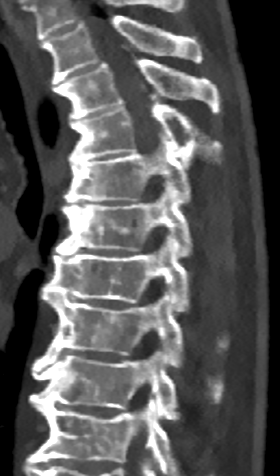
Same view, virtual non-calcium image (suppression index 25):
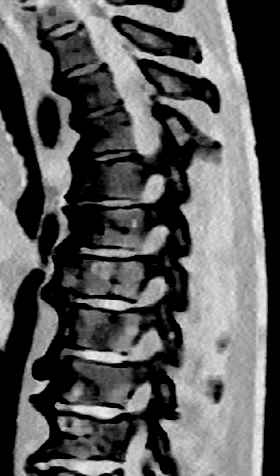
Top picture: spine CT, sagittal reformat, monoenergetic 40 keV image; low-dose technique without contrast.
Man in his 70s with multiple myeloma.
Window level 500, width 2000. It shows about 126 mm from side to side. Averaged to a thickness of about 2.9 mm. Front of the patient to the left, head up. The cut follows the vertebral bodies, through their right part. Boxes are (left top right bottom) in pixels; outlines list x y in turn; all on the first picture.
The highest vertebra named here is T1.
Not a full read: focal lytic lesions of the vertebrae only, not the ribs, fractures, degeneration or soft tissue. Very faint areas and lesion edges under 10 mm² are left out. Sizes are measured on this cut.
The image shows T1 to T11.
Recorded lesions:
Lytic lesion, 7 x 4 mm, at (124 325 136 334).
Total: one lytic lesion.